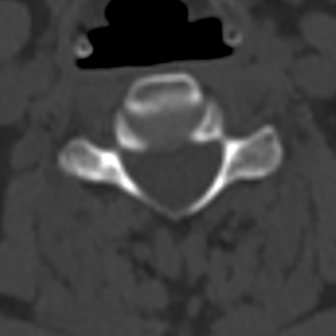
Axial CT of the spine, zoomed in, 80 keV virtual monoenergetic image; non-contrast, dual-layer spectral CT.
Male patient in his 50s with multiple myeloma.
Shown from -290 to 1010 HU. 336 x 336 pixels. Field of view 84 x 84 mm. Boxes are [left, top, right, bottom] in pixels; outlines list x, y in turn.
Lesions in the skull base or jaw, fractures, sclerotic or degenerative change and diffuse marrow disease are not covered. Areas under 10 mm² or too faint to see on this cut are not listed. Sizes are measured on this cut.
The slice lies in the cervical spine.
Vertebra: [58, 102, 284, 214].
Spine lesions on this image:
No focal lytic lesion is marked on this image.